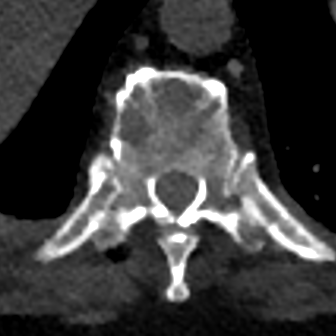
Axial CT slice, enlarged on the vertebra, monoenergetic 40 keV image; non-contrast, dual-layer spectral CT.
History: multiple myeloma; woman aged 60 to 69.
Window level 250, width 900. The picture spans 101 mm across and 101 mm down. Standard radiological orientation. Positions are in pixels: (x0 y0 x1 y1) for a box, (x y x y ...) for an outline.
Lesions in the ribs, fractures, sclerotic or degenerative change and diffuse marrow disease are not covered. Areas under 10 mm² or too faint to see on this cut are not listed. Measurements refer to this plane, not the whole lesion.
Thoracic spine.
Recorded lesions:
- Osteolytic lesion, 15 by 10 mm, seen as 2 separate areas, of which the first was measured, (152 78 201 111) and (120 103 150 143).